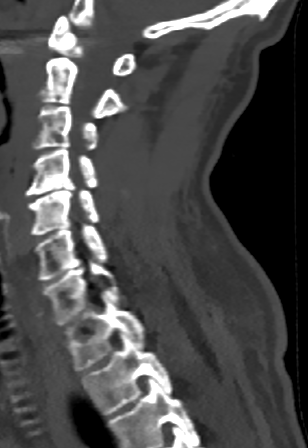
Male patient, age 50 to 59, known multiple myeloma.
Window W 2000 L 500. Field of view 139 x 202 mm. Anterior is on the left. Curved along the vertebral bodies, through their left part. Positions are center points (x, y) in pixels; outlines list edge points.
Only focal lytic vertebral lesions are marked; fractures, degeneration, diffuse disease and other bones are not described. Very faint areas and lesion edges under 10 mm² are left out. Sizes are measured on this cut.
Spine CT, sagittal reformat, 40 keV virtual monoenergetic image; non-contrast, dual-layer spectral CT.
Levels shown: C1 to T4.
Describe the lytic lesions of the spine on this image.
Focal osteolytic lesion, 6 mm, at center (56, 136). Focal osteolytic lesion, 12 mm, at center (49, 258). 9 mm focal osteolytic lesion, at center (65, 299). Focal osteolytic lesion, 7 mm, at center (86, 330). 5 mm focal osteolytic lesion, at center (111, 398).
In all, five focal osteolytic lesions on this image. Largest: 12 mm.